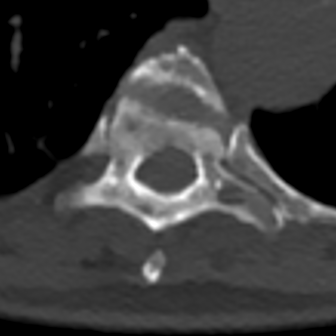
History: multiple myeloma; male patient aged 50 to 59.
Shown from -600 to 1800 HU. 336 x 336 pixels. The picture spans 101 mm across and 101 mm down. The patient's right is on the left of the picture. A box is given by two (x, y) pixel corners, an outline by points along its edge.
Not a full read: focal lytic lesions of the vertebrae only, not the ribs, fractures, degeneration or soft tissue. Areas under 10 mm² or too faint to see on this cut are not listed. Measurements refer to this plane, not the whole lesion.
Axial CT slice, enlarged on the vertebra, monoenergetic 40 keV image; unenhanced low-dose dual-energy scan.
Thoracic spine.
The vertebra's cross-section is at (57, 97)-(281, 232).
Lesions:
Osteolytic lesion, 14 x 6 mm, outline (164, 60) (172, 63) (187, 60) (198, 68) (201, 82) (198, 84) (190, 80) (188, 75) (175, 73) (172, 69) (163, 71) (159, 65).
Summary: one osteolytic lesion.